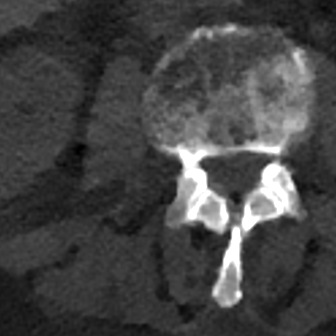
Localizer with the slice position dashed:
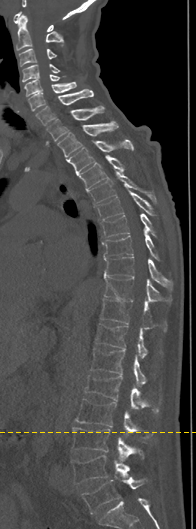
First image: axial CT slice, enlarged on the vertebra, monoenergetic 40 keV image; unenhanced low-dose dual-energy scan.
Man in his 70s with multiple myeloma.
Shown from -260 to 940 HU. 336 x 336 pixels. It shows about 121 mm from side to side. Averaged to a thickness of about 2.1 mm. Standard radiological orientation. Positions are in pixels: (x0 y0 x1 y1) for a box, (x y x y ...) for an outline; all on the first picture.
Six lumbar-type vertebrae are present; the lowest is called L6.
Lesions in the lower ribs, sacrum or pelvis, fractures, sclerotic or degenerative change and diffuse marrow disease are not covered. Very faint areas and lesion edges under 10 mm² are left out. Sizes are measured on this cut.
The slice cuts parts of L3 and L4.
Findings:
42 x 20 mm focal osteolytic lesion, seen as 3 separate areas, of which the first was measured, outline (203 39 209 42 224 39 232 44 259 40 260 50 271 56 267 59 259 55 247 60 249 67 239 75 241 83 238 86 231 83 226 74 222 83 213 89 212 75 202 64 204 56 199 53 196 62 200 89 194 95 180 92 162 95 164 72 169 64 184 60 185 54 189 50 195 51), (226 115 247 144) and (207 115 222 144).
Total: one focal osteolytic lesion.